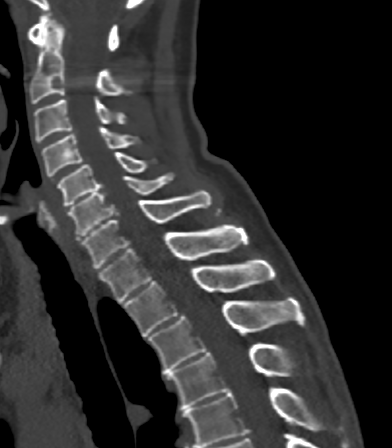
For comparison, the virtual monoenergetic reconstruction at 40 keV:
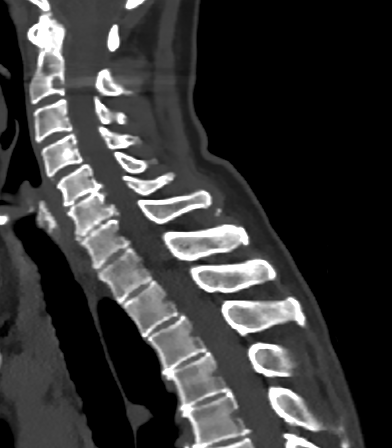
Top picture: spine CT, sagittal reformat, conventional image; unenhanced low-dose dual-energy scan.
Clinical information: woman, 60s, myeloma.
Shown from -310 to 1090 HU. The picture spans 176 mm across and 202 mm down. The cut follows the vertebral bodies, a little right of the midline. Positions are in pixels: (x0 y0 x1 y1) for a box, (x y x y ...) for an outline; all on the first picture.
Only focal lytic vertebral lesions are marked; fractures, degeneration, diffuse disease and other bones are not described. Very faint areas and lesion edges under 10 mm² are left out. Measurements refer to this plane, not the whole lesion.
The image shows C1 to T6.
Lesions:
Focal lytic lesion, 6 x 4 mm, at (53 77 63 88).
In all, one focal lytic lesion on this image.